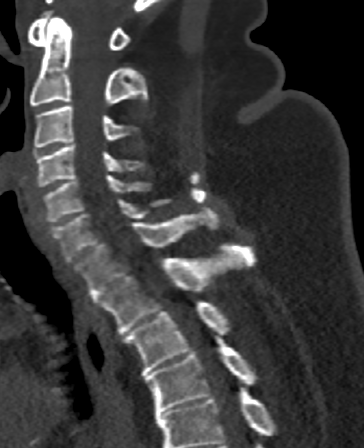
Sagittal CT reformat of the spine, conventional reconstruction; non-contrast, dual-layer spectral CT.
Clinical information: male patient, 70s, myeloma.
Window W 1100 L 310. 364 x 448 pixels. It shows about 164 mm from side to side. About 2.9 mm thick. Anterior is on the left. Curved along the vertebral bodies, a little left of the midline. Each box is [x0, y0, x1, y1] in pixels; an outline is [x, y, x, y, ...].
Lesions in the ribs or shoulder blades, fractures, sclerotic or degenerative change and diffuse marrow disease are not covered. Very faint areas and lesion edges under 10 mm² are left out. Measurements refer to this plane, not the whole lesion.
The image shows C1 to T4.
Levels:
C1: [28, 12, 129, 49]
C2: [30, 17, 146, 105]
C3: [35, 105, 137, 146]
C4: [35, 145, 142, 186]
C5: [43, 176, 150, 222]
C6: [52, 199, 169, 261]
C7: [76, 208, 218, 299]
T1: [98, 244, 255, 333]
T2: [124, 302, 227, 374]
T3: [145, 340, 255, 417]
T4: [156, 389, 274, 447]
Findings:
No lytic lesion was outlined on this cut.